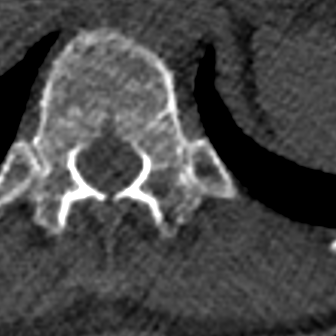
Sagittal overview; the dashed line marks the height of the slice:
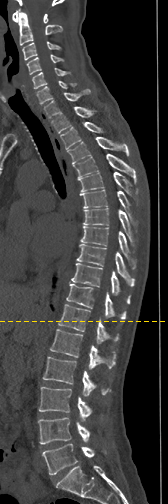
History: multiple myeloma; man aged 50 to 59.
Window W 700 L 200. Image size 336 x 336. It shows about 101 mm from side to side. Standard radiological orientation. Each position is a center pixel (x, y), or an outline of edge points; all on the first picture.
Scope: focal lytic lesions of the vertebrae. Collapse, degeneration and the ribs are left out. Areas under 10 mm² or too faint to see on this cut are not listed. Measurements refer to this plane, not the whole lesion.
First image: spine CT, axial close-up, conventional image; low-dose technique without contrast.
The slice passes through T12.
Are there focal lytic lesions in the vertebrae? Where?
| Finding | Size | Location |
|---|---|---|
| focal lytic lesion | 7 mm | center (108, 129) |